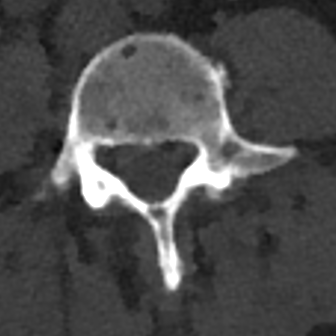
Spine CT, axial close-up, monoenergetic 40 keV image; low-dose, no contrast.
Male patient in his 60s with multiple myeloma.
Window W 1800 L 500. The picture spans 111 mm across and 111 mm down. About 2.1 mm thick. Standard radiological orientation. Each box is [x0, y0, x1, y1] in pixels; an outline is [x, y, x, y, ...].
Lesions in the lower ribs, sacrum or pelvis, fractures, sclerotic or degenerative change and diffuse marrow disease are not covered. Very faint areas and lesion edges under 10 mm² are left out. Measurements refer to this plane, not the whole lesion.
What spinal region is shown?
The slice lies in the lumbar spine.
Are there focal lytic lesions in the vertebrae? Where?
- 5 mm focal lytic lesion, at [122, 44, 136, 57].